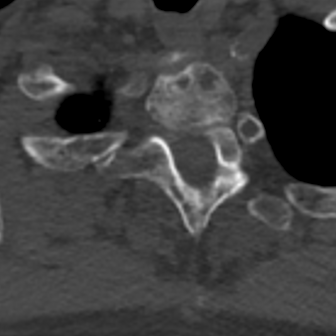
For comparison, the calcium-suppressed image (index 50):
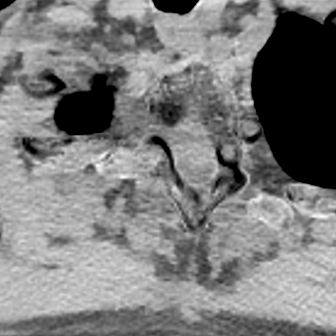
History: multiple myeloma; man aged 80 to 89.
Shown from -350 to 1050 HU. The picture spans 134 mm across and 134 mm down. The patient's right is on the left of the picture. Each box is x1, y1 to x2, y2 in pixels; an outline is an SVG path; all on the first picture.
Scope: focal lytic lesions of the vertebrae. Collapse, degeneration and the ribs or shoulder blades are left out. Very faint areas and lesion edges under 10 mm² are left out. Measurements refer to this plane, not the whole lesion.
Top picture: transverse CT image centered on the spine, conventional image; non-contrast, dual-layer spectral CT.
Region: cervical and thoracic spine.
Levels in the slice: C7, T1, T2 and T3.
Recorded lesions:
Focal lytic lesion, 5 by 3 mm, at x1=177 y1=79 x2=188 y2=87. 8 by 6 mm focal lytic lesion, at x1=199 y1=71 x2=217 y2=90.
Summary: two focal lytic lesions. Largest: 8 by 6 mm.